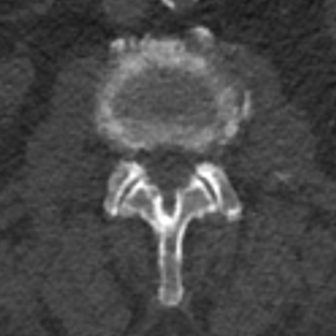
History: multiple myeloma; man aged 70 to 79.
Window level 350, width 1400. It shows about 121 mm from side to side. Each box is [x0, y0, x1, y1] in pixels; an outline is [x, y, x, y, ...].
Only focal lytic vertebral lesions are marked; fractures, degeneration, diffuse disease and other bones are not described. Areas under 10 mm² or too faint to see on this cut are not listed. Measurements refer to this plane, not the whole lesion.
Transverse CT image centered on the spine, conventional image; non-contrast, dual-layer spectral CT.
The slice lies in the lumbar spine.
Recorded lesions:
No focal lytic lesion is marked on this image.